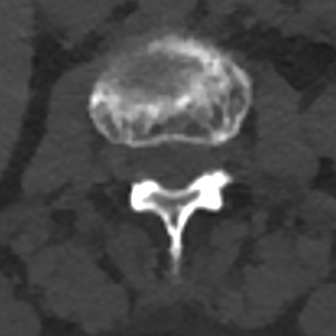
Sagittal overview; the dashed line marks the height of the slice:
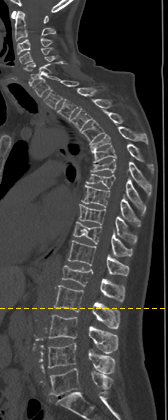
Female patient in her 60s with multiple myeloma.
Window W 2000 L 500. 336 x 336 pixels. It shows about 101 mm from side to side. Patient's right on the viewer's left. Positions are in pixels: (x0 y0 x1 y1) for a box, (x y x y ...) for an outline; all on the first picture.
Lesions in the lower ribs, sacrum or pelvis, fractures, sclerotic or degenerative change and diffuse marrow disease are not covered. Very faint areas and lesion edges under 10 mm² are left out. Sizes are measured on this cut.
Top picture: axial CT slice, enlarged on the vertebra, virtual monoenergetic reconstruction at 40 keV; non-contrast, dual-layer spectral CT.
This is L2.
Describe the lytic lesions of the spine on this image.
18 x 6 mm focal lytic lesion, in 3 parts (size of the first), (148 118 206 136), (210 105 222 127) and (229 89 245 109).